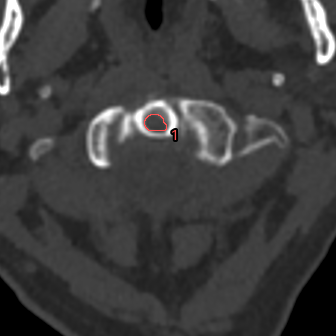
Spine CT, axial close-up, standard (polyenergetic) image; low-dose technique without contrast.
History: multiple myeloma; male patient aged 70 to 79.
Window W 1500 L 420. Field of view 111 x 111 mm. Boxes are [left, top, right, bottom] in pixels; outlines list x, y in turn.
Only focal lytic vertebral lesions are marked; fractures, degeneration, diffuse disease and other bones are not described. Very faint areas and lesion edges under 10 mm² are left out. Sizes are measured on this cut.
The slice cuts parts of C1 and C2.
The vertebra's cross-section is at [28, 98, 286, 168].
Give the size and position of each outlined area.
1. 7 by 5 mm focal lytic lesion, at [145, 115, 165, 129].